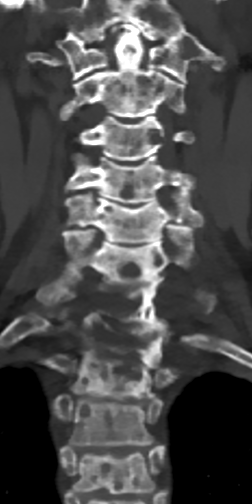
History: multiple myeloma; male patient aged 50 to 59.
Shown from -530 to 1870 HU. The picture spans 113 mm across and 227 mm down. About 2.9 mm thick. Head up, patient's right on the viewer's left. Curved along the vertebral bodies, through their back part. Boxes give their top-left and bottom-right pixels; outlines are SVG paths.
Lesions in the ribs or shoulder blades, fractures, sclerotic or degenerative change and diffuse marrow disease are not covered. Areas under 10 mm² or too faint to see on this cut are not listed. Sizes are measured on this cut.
Coronal reconstruction of a spine CT, monoenergetic 40 keV image; unenhanced low-dose dual-energy scan.
Levels shown: C1 to T5.
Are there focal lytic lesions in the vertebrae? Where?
5 x 3 mm lytic lesion, at x1=83 y1=85 x2=94 y2=93. 5 x 4 mm lytic lesion, at x1=139 y1=77 x2=150 y2=87. Lytic lesion, 8 x 7 mm, at x1=148 y1=129 x2=163 y2=144. Lytic lesion, 7 x 6 mm, at x1=121 y1=184 x2=133 y2=198. 15 x 13 mm lytic lesion, in 5 parts (size of the first), x1=110 y1=287 x2=139 y2=319, x1=112 y1=352 x2=141 y2=380, x1=64 y1=310 x2=89 y2=342, x1=121 y1=263 x2=139 y2=276 and x1=89 y1=324 x2=106 y2=340. Lytic lesion, 5 x 3 mm, at x1=154 y1=255 x2=161 y2=265. Lytic lesion, 6 x 4 mm, at x1=80 y1=405 x2=89 y2=417. Lytic lesion, 7 x 4 mm, at x1=103 y1=412 x2=111 y2=425. 6 x 4 mm lytic lesion, at x1=101 y1=463 x2=109 y2=474. 7 x 4 mm lytic lesion, at x1=114 y1=475 x2=122 y2=489.
Total: ten lytic lesions. Largest: 15 x 13 mm.